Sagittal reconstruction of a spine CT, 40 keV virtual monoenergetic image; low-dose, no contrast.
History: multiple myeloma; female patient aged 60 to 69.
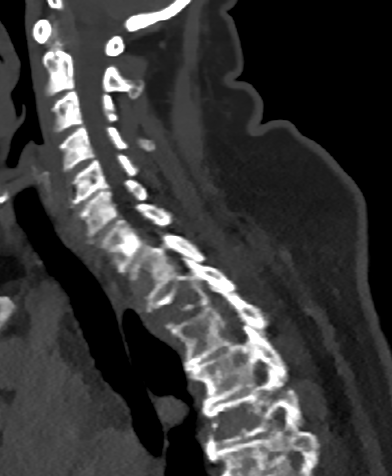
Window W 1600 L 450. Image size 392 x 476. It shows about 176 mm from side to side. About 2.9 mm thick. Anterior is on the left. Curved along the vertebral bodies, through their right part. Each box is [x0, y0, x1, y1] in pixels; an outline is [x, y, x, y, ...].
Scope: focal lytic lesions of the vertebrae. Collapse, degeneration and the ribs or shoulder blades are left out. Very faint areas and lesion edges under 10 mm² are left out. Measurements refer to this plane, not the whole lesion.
Vertebrae in view: C1 to T6.
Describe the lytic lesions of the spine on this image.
- Lytic lesion, 5 x 3 mm, at [112, 234, 119, 243].
- Lytic lesion, 15 x 9 mm, at [133, 262, 154, 294].
- Lytic lesion, 18 x 12 mm, outline [179, 281, 188, 281, 197, 293, 199, 299, 195, 303, 185, 304, 178, 311, 160, 309, 173, 301, 177, 293].
- Lytic lesion, 15 x 12 mm, outline [198, 324, 207, 326, 206, 330, 208, 332, 204, 335, 206, 345, 199, 353, 193, 355, 192, 351, 196, 346, 197, 339, 186, 336, 182, 329, 185, 326].
- Lytic lesion, 4 x 3 mm, at [207, 366, 215, 373].
- Lytic lesion, 7 x 6 mm, at [233, 353, 247, 366].
- Lytic lesion, 28 x 13 mm, outline [244, 402, 251, 407, 248, 410, 253, 413, 260, 413, 264, 406, 267, 407, 258, 425, 250, 430, 243, 428, 237, 434, 216, 440, 211, 432, 218, 426, 218, 415, 220, 412, 238, 407].
- Lytic lesion, 7 x 4 mm, at [242, 460, 254, 472].
- Lytic lesion, 5 x 3 mm, at [268, 452, 277, 460].